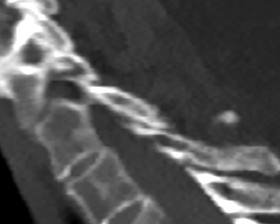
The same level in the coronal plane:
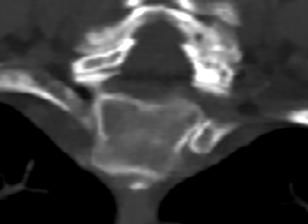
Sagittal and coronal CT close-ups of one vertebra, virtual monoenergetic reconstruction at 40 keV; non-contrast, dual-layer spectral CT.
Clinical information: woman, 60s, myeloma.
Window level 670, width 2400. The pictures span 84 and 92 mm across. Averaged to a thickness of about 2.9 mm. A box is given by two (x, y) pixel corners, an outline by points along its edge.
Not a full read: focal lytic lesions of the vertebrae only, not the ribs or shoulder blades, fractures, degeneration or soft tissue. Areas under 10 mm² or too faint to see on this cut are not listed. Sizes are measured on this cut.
Cervical and thoracic spine.
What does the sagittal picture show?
Focal osteolytic lesion, 1.2 x 0.5 cm, outline (83, 183) (92, 186) (98, 200) (106, 207) (103, 218) (97, 219) (93, 215) (86, 197) (78, 190).
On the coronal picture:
No lytic lesion was outlined on this cut.